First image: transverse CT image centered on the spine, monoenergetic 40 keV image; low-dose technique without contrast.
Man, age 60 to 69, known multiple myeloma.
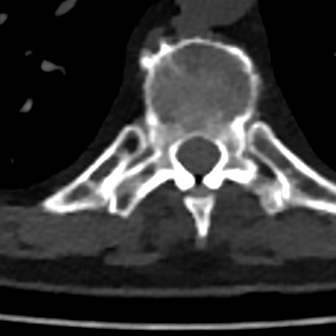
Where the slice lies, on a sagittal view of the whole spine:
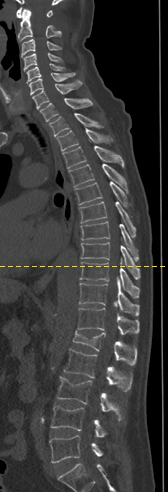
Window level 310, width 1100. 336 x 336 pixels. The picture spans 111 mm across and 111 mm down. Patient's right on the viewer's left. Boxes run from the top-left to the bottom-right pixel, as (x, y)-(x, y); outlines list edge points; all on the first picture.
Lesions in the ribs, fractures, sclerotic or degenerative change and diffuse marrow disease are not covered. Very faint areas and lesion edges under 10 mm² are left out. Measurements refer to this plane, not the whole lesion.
The slice cuts parts of T9 and T10.
The vertebra's cross-section is at (110, 37)-(282, 214).
Spine lesions on this image:
Osteolytic lesion, 1.5 x 0.9 cm, at (178, 45)-(221, 71).
Total: one osteolytic lesion.